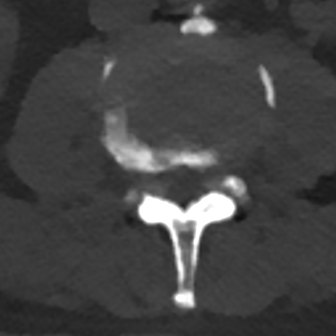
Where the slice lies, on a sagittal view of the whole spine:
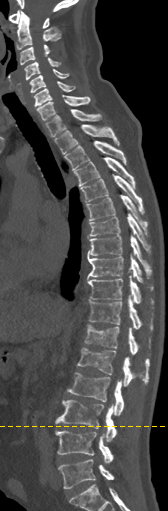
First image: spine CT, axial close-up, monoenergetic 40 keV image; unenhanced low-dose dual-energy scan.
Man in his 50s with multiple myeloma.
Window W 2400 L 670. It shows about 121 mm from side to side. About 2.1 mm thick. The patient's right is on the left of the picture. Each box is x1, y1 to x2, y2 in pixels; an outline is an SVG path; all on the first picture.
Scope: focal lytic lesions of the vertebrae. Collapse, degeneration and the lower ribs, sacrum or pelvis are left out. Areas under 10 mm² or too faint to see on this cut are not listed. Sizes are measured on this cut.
The slice cuts parts of L3 and L4.
Findings:
No lytic lesion is recorded on this cut.